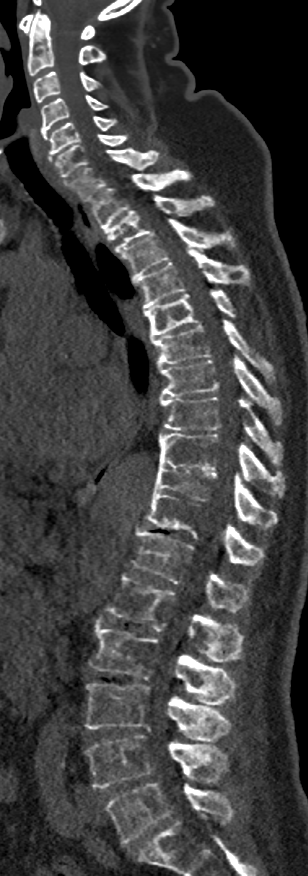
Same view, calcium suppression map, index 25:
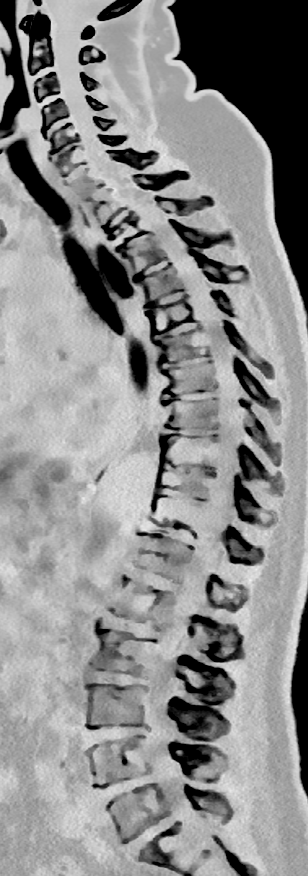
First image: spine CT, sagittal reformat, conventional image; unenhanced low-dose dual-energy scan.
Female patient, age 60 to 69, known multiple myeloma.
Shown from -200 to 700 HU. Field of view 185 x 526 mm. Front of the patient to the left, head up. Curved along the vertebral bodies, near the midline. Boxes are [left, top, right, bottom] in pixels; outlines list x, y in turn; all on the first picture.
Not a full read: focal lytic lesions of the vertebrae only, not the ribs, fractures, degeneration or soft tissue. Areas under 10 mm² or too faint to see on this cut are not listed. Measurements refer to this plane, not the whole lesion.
Vertebrae in view: C1 to L5.
Levels:
C1: [20, 15, 93, 39]; C2: [28, 10, 105, 75]; C3: [34, 72, 100, 102]; C4: [41, 95, 108, 134]; C5: [44, 116, 116, 154]; C6: [49, 135, 128, 177]; C7: [67, 148, 158, 201]; T1: [93, 170, 189, 232]; T2: [108, 195, 212, 251]; T3: [121, 219, 233, 278]; T4: [136, 249, 250, 307]; T5: [145, 289, 235, 334]; T6: [153, 320, 274, 381]; T7: [161, 357, 281, 424]; T8: [161, 398, 282, 464]; T9: [160, 434, 283, 495]; T10: [155, 461, 276, 528]; T11: [147, 492, 263, 565]; T12: [132, 531, 249, 612]; L1: [108, 576, 242, 661]; L2: [90, 623, 234, 704]; L3: [85, 683, 230, 741]; L4: [86, 736, 225, 787]; L5: [106, 784, 232, 843]
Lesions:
| Finding | Size | Location |
|---|---|---|
| focal osteolytic lesion | 9 x 5 mm | [33, 42, 41, 55] |
| focal osteolytic lesion | 6 x 4 mm | [67, 129, 74, 135] |
| focal osteolytic lesion | 10 x 7 mm | [71, 148, 84, 162] |
| focal osteolytic lesion | 13 x 8 mm | [98, 204, 114, 222] |
| focal osteolytic lesion | 20 x 9 mm | [114, 224, 142, 243] |
| focal osteolytic lesion | 9 x 6 mm | [135, 257, 145, 270] |
| focal osteolytic lesion | 6 x 4 mm | [149, 278, 159, 284] |
| focal osteolytic lesion | 20 x 11 mm | outline [179, 305, 181, 305, 185, 309, 186, 315, 180, 319, 168, 319, 165, 326, 162, 329, 158, 328, 158, 323, 156, 321, 158, 311, 163, 312, 168, 308, 172, 308] |
| focal osteolytic lesion | 13 x 9 mm | [187, 332, 207, 346] |
| focal osteolytic lesion | 11 x 9 mm | [176, 405, 190, 421] |
| focal osteolytic lesion | 29 x 14 mm | outline [180, 439, 189, 439, 193, 441, 198, 439, 198, 444, 204, 448, 211, 444, 216, 444, 216, 454, 212, 459, 209, 459, 207, 455, 204, 455, 197, 462, 174, 462, 173, 457, 169, 452, 171, 447] |
| focal osteolytic lesion | 12 x 8 mm | [163, 472, 180, 485] |
| focal osteolytic lesion | 12 x 6 mm | [196, 476, 214, 487] |
| focal osteolytic lesion | 6 x 4 mm | [261, 513, 268, 521] |
| focal osteolytic lesion | 26 x 15 mm | outline [161, 498, 183, 500, 196, 507, 194, 512, 194, 525, 186, 523, 175, 517, 168, 517, 165, 515, 158, 520, 155, 516, 158, 513, 158, 502] |
| focal osteolytic lesion | 24 x 17 mm | seen as 2 separate areas, of which the first was measured, outline [130, 582, 134, 584, 129, 592, 131, 595, 147, 595, 152, 593, 154, 596, 151, 601, 152, 604, 148, 605, 142, 611, 137, 613, 134, 613, 130, 607, 122, 608, 116, 605, 121, 591] and [154, 602, 170, 623] |
| focal osteolytic lesion | 21 x 16 mm | [120, 640, 154, 667] |
| focal osteolytic lesion | 22 x 18 mm | seen as 2 separate areas, of which the first was measured, outline [101, 691, 103, 691, 108, 698, 113, 699, 113, 704, 117, 708, 123, 709, 124, 713, 115, 711, 112, 712, 109, 710, 107, 713, 102, 714, 100, 716, 100, 723, 92, 723, 91, 716, 94, 709, 94, 695] and [130, 706, 138, 716] |
| focal osteolytic lesion | 20 x 17 mm | seen as 3 separate areas, of which the first was measured, outline [95, 750, 98, 750, 104, 763, 110, 764, 114, 760, 119, 759, 122, 765, 122, 767, 120, 768, 104, 771, 104, 782, 98, 782, 98, 775, 96, 773, 98, 770, 98, 765, 95, 763, 93, 756], [125, 750, 142, 767] and [112, 745, 118, 752] |
| focal osteolytic lesion | 15 x 9 mm | [143, 790, 158, 813] |